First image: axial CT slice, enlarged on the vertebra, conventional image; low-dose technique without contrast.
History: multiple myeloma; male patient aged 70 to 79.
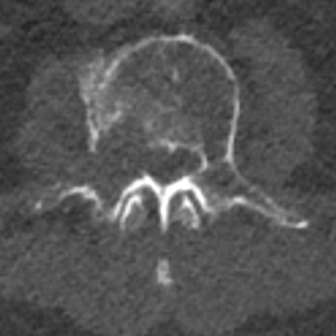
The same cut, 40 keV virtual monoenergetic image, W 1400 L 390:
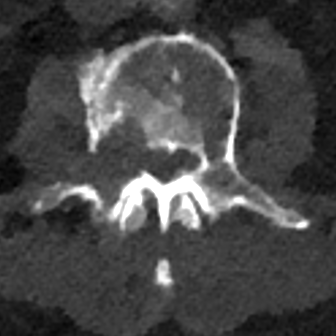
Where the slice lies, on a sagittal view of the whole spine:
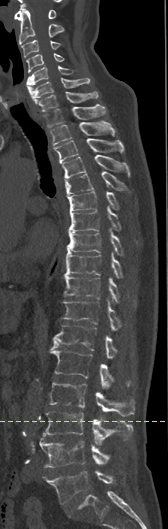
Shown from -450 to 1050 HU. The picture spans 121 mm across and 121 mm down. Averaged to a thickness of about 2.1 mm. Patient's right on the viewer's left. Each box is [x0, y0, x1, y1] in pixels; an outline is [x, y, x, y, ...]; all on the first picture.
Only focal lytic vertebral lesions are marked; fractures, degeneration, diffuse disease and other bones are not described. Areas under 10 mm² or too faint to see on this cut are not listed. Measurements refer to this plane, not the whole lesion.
The slice cuts parts of L2 and L3.
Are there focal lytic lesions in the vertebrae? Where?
Osteolytic lesion, 1.4 x 1.0 cm, at [109, 117, 146, 145]. Osteolytic lesion, 4.3 x 1.7 cm, seen as 2 separate areas, of which the first was measured, outline [181, 43, 201, 54, 203, 63, 219, 71, 222, 77, 217, 87, 217, 110, 228, 108, 230, 117, 227, 134, 219, 143, 222, 152, 212, 159, 204, 150, 206, 117, 189, 116, 182, 111, 185, 96, 178, 87, 187, 71, 181, 62, 172, 61, 169, 55] and outline [142, 52, 151, 53, 151, 58, 138, 71, 138, 76, 142, 79, 148, 79, 159, 90, 159, 96, 153, 96, 139, 82, 133, 83, 129, 75, 123, 76, 123, 66, 130, 64, 135, 54, 140, 56].
Summary: two osteolytic lesions. Largest: 4.3 x 1.7 cm.